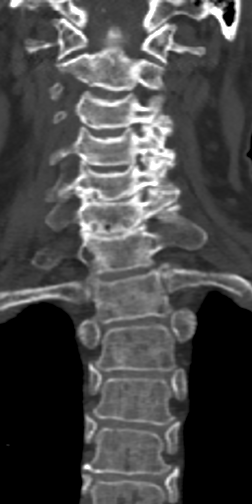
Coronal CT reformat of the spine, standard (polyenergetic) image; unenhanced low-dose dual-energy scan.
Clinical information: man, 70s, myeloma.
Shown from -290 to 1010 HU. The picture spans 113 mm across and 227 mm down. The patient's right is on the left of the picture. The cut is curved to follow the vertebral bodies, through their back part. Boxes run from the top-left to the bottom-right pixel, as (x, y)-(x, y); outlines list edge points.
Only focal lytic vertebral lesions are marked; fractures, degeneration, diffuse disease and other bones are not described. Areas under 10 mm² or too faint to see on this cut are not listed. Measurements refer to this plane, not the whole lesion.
Vertebrae in view: C1 to T5.
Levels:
C1: (26, 18)-(205, 62)
C2: (49, 34)-(163, 99)
C3: (54, 91)-(172, 129)
C4: (49, 124)-(174, 165)
C5: (47, 157)-(174, 200)
C6: (45, 188)-(179, 233)
C7: (32, 207)-(206, 273)
T1: (89, 268)-(170, 322)
T2: (97, 325)-(174, 371)
T3: (93, 377)-(172, 425)
T4: (86, 427)-(169, 474)
T5: (91, 481)-(164, 503)
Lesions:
6 mm lytic lesion, at (82, 248)-(92, 260). Lytic lesion, partly visible, at (117, 495)-(124, 503). Lytic lesion, partly visible, at (132, 491)-(142, 503).
In all, three lytic lesions on this image.